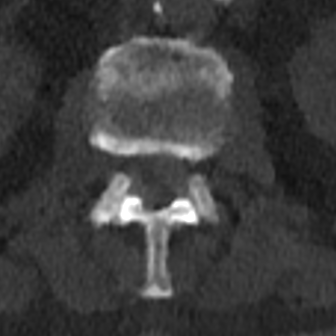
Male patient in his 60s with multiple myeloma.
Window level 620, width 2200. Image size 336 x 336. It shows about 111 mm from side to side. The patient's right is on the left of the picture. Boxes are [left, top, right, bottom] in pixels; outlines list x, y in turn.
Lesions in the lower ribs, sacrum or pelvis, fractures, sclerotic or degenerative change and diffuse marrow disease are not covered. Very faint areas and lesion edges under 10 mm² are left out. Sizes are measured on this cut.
Transverse CT image centered on the spine, 40 keV virtual monoenergetic image; unenhanced low-dose dual-energy scan.
The slice lies in the lumbar spine.
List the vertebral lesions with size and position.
No lytic lesion was outlined on this cut.